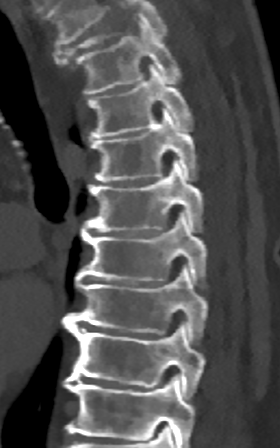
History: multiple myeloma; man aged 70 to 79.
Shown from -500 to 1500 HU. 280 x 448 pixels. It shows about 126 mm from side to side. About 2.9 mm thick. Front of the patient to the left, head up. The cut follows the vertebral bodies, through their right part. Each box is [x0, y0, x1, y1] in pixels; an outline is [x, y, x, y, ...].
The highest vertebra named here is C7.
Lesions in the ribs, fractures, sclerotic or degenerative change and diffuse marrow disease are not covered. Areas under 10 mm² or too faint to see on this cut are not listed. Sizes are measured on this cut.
Spine CT, sagittal reformat, monoenergetic 40 keV image; non-contrast, dual-layer spectral CT.
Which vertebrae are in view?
Levels shown: C7 to T11.
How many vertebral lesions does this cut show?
Two focal osteolytic lesions.
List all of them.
- Focal osteolytic lesion, 14 x 8 mm, at [123, 144, 140, 172].
- Focal osteolytic lesion, 11 x 6 mm, at [91, 397, 114, 412].